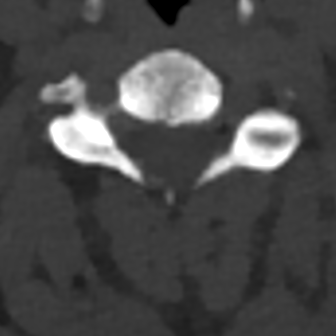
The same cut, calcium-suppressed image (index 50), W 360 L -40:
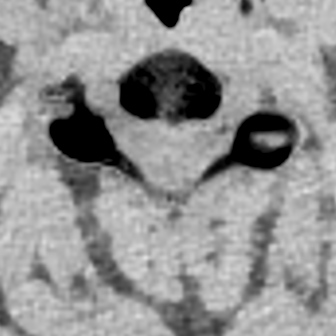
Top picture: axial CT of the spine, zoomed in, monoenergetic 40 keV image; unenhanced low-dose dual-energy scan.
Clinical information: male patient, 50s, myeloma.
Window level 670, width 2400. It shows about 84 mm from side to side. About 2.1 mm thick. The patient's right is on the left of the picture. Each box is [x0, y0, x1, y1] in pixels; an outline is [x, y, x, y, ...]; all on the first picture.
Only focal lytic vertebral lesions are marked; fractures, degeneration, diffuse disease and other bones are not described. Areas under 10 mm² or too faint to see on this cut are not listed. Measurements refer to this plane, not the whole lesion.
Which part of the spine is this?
The slice lies in the cervical spine.
The vertebra's cross-section is at [42, 49, 299, 181].
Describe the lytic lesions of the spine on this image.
No lytic lesion is recorded on this cut.